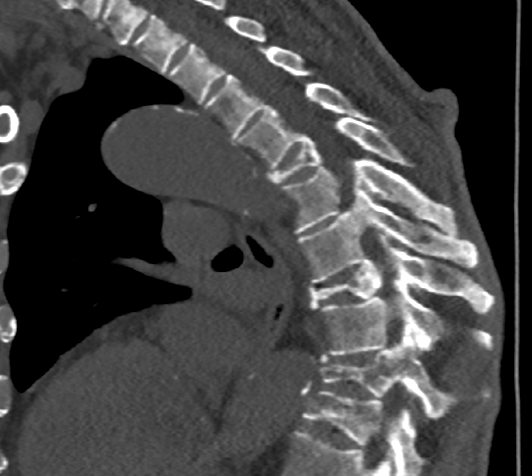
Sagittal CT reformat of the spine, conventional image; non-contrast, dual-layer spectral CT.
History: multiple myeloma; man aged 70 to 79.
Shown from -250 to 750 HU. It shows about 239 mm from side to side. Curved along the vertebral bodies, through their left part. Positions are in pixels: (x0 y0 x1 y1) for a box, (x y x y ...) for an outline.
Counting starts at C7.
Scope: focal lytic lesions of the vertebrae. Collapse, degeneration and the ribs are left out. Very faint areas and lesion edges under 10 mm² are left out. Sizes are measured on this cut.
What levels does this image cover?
Vertebrae in view: C7 to L1.
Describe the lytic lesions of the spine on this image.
- 5 mm lytic lesion, at (108 14 118 22).
- 9 mm lytic lesion, at (219 96 233 115).
- 7 mm lytic lesion, in 3 parts (size of the first), (379 363 389 375), (325 372 346 376) and (366 374 376 381).
- 11 mm lytic lesion, at (310 395 333 409).
- Partly shown lytic lesion, at (305 466 330 475).